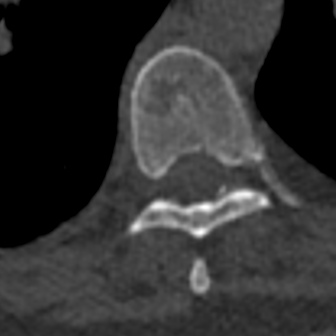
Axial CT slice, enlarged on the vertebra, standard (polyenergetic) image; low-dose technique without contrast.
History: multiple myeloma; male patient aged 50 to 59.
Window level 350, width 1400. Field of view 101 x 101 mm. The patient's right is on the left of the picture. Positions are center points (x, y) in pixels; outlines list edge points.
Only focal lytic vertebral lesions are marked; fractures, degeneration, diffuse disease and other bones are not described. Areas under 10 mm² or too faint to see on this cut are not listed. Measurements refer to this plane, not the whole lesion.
The slice lies in the thoracic spine.
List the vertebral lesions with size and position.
22 x 9 mm focal lytic lesion, outline (178, 59) (199, 60) (202, 72) (190, 78) (184, 90) (170, 95) (169, 109) (163, 115) (148, 112) (145, 105) (154, 104) (151, 83) (165, 82) (174, 85) (182, 77) (177, 66). 5 x 3 mm focal lytic lesion, at center (212, 79).
Summary: two focal lytic lesions. Largest: 22 x 9 mm.